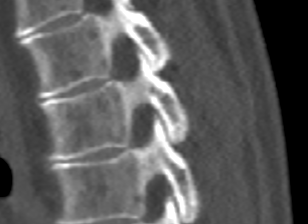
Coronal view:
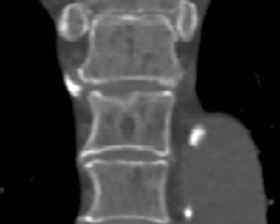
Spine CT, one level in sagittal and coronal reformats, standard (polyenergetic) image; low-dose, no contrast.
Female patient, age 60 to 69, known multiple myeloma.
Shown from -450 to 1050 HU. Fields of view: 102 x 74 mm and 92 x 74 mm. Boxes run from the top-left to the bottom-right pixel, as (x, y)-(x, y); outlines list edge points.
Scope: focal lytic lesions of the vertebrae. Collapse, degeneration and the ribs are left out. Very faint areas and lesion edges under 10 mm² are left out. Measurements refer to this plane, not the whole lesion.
Region: thoracic spine.
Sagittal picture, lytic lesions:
[{"label": "focal osteolytic lesion", "size": "1.0 x 0.6 cm", "location": "(69, 112)-(91, 138)", "density": "attenuation near 60 HU"},
{"label": "focal osteolytic lesion", "size": "0.6 x 0.4 cm", "location": "(90, 180)-(105, 195)"}]
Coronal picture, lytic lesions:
[{"label": "focal osteolytic lesion", "size": "0.7 x 0.4 cm", "location": "(120, 116)-(133, 137)"},
{"label": "focal osteolytic lesion", "size": "0.9 x 0.5 cm", "location": "(147, 109)-(165, 136)"},
{"label": "focal osteolytic lesion", "size": "0.7 x 0.4 cm", "location": "(129, 169)-(142, 188)"}]
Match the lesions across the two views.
Sagittal (69, 112)-(91, 138) matches coronal (147, 109)-(165, 136); AP 7 mm, transverse 6 mm, craniocaudal 9 mm.